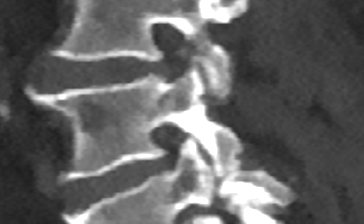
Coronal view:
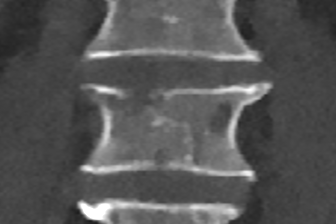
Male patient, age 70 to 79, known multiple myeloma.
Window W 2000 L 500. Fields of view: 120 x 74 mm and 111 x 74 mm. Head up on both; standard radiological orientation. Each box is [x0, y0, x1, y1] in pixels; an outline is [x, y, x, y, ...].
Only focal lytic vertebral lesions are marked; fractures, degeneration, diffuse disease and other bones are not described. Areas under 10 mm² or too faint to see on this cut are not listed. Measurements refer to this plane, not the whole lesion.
Sagittal and coronal CT close-ups of one vertebra, monoenergetic 40 keV image; unenhanced low-dose dual-energy scan.
The pictures show the lumbar spine.
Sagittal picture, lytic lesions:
Lytic lesion, 11 x 8 mm, at [80, 101, 103, 132].
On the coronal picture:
- Lytic lesion, 15 x 6 mm, at [106, 94, 151, 111].
- Lytic lesion, 11 x 6 mm, at [210, 102, 230, 131].
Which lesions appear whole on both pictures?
The lesion at [80, 101, 103, 132] (sagittal) is the one at [210, 102, 230, 131] (coronal): 8 mm front to back, 7 mm side to side, 10 mm tall.